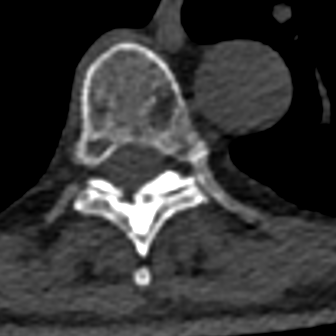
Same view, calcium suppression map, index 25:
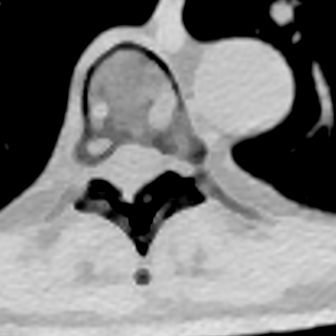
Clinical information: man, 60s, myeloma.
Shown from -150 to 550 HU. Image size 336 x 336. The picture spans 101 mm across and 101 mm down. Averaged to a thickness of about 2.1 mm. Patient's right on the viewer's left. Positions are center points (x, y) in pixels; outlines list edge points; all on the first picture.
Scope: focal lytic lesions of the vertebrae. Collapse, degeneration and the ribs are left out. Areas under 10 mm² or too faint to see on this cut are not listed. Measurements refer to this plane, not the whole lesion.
Top picture: axial CT slice, enlarged on the vertebra, conventional reconstruction; low-dose technique without contrast.
Thoracic spine.
The slice cuts parts of T7 and T8.
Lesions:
Lytic lesion, 7 x 5 mm, at center (98, 146). 5 x 4 mm lytic lesion, at center (101, 110). Lytic lesion, 12 x 7 mm, at center (161, 107).
Summary: three lytic lesions. The largest measures 12 x 7 mm.